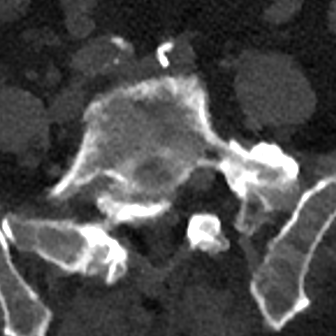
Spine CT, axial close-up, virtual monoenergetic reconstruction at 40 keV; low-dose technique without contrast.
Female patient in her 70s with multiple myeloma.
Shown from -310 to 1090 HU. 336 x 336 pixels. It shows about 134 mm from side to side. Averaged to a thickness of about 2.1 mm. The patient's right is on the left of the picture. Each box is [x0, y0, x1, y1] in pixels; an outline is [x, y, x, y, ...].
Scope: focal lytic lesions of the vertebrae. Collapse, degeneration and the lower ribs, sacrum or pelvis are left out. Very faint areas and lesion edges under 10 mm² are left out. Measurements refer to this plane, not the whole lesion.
Region: lumbar spine.
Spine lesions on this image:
Focal osteolytic lesion, 6 x 5 mm, at [158, 170, 171, 182].
In all, one focal osteolytic lesion on this image.